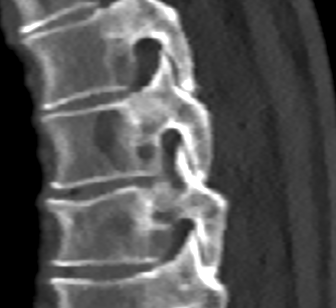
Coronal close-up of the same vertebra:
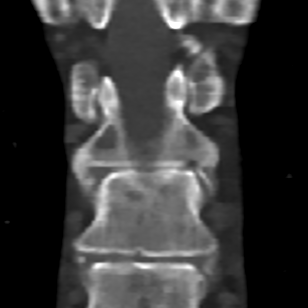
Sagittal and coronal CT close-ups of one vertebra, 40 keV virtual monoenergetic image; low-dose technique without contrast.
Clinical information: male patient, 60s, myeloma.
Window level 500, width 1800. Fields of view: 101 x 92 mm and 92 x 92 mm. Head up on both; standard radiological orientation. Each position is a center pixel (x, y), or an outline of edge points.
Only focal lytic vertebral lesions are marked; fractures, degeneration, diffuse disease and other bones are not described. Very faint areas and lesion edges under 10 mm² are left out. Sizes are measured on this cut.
The pictures show the thoracic spine.
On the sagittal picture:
5 by 3 mm focal osteolytic lesion, at center (120, 63). 17 by 8 mm focal osteolytic lesion, outline (112, 110) (118, 113) (112, 120) (112, 130) (115, 133) (115, 144) (112, 148) (114, 165) (110, 164) (110, 160) (100, 152) (93, 141) (97, 115). 5 by 4 mm focal osteolytic lesion, at center (145, 150). Focal osteolytic lesion, 10 by 8 mm, outline (117, 209) (131, 219) (132, 226) (127, 235) (114, 235) (108, 229) (99, 230).
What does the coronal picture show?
8 by 6 mm focal osteolytic lesion, outline (109, 127) (113, 127) (117, 132) (117, 146) (108, 150) (98, 149) (95, 143).
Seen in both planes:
Sagittal center (145, 150) matches coronal center (106, 138); AP 4 mm, transverse 7 mm, craniocaudal 7 mm.